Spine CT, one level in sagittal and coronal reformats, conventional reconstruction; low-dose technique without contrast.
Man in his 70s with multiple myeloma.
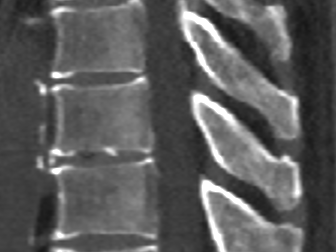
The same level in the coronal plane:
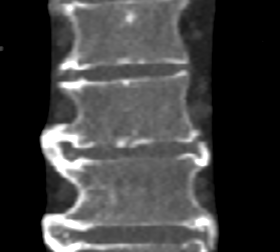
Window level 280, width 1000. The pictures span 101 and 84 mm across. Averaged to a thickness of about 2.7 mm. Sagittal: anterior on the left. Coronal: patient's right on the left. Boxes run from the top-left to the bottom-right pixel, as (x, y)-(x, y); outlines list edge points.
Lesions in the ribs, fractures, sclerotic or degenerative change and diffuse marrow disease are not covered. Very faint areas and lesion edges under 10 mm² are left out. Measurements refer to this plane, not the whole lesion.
Region: thoracic spine.
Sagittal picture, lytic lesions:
No lytic lesion was outlined on this cut.
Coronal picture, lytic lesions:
No focal lytic lesion is marked on this image.